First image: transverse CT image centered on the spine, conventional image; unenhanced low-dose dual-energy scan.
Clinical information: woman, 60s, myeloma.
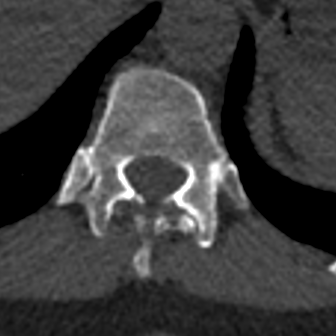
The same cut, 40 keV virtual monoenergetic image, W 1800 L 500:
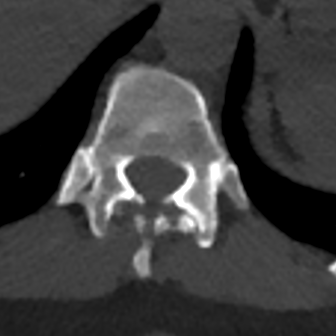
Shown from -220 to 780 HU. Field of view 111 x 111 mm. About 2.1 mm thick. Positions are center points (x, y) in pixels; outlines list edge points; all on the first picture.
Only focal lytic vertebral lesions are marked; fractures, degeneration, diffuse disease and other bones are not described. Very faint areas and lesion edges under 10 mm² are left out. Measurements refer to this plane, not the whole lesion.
Thoracic spine.
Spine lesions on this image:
No lytic lesion is recorded on this cut.